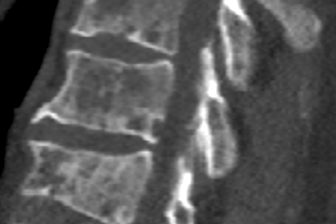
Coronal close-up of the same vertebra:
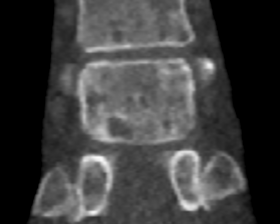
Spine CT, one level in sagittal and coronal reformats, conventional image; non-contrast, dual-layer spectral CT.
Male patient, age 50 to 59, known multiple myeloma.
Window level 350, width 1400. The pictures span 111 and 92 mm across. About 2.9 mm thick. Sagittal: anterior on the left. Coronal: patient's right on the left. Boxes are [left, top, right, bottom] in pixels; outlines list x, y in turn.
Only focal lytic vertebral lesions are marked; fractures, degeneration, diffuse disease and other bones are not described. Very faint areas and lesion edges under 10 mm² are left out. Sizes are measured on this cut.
Thoracic spine.
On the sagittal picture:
Partly visible osteolytic lesion, at [95, 0, 130, 19]. 5 x 3 mm osteolytic lesion, at [145, 31, 159, 41]. 16 x 11 mm osteolytic lesion, seen as 2 separate areas, of which the first was measured, [77, 68, 112, 110] and [117, 68, 145, 90]. Osteolytic lesion, 5 x 4 mm, at [128, 117, 142, 130]. Osteolytic lesion, 6 x 4 mm, at [152, 119, 165, 136]. 15 x 10 mm osteolytic lesion, outline [43, 150, 60, 154, 53, 171, 64, 179, 55, 193, 52, 193, 49, 185, 33, 184, 39, 177, 40, 167, 45, 161]. Osteolytic lesion, 4 x 3 mm, at [102, 204, 111, 216].
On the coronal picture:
Osteolytic lesion, partly visible, at [151, 0, 176, 13]. Osteolytic lesion, 9 x 5 mm, at [109, 118, 131, 135]. Osteolytic lesion, 7 x 6 mm, at [83, 175, 102, 193].
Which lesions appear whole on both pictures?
Sagittal [152, 119, 165, 136] matches coronal [109, 118, 131, 135]; AP 4 mm, transverse 7 mm, craniocaudal 6 mm.